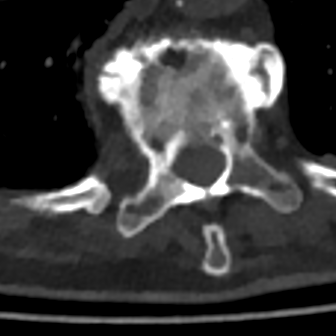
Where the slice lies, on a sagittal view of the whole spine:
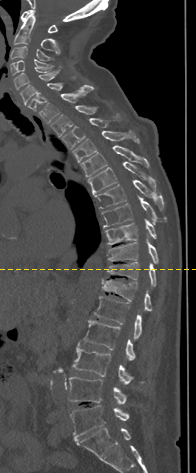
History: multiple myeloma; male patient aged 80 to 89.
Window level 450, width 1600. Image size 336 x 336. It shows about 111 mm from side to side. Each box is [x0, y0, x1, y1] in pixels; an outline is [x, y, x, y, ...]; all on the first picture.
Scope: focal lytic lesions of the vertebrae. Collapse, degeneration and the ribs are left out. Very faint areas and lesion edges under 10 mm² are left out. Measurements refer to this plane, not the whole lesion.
First image: spine CT, axial close-up, virtual monoenergetic reconstruction at 40 keV; unenhanced low-dose dual-energy scan.
Levels in the slice: T10 and T11.
The vertebra's cross-section is at [99, 36, 302, 235].
Spine lesions on this image:
| Finding | Size | Location |
|---|---|---|
| osteolytic lesion | 14 x 6 mm | in 3 parts (size of the first), [140, 66, 163, 106], [161, 48, 187, 70] and [149, 138, 163, 150] |
| osteolytic lesion | 6 x 5 mm | [235, 123, 249, 142] |